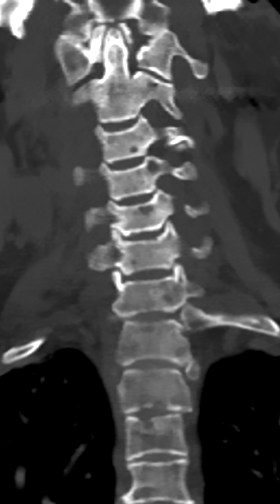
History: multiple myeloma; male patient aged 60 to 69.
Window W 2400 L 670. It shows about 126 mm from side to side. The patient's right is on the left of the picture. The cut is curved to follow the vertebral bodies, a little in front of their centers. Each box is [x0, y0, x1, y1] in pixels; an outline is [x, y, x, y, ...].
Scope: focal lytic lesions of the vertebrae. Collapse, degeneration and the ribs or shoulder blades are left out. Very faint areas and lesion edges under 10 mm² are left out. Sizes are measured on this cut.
Coronal reconstruction of a spine CT, monoenergetic 40 keV image; low-dose technique without contrast.
Levels shown: C1 to T4.
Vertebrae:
C1: [54, 30, 207, 85]
C2: [73, 29, 181, 122]
C3: [95, 116, 191, 163]
C4: [74, 156, 196, 199]
C5: [86, 190, 206, 235]
C6: [88, 223, 211, 275]
C7: [112, 265, 201, 317]
T1: [116, 319, 189, 365]
T2: [119, 369, 191, 413]
T3: [125, 414, 187, 458]
T4: [121, 459, 194, 503]
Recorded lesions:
Osteolytic lesion, 5 by 5 mm, at [147, 160, 157, 171].
Osteolytic lesion, 7 by 4 mm, at [138, 206, 152, 214].
Osteolytic lesion, 8 by 5 mm, at [122, 343, 138, 353].
Osteolytic lesion, 7 by 4 mm, at [175, 346, 188, 356].
Osteolytic lesion, 6 by 5 mm, seen as 2 separate areas, of which the first was measured, [134, 395, 147, 406] and [124, 380, 133, 389].
Osteolytic lesion, 22 by 9 mm, at [132, 430, 176, 449].
Osteolytic lesion, 5 by 4 mm, at [143, 420, 152, 428].
Osteolytic lesion, 8 by 5 mm, at [134, 487, 150, 498].
Osteolytic lesion, 7 by 3 mm, at [171, 465, 178, 478].